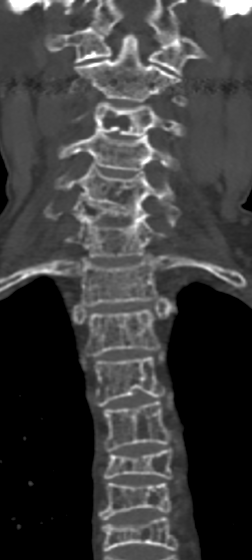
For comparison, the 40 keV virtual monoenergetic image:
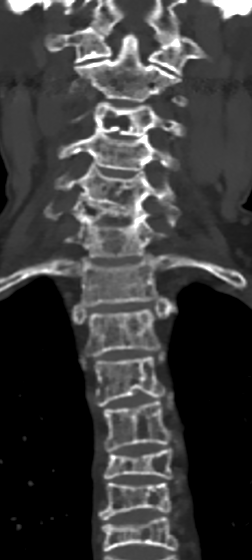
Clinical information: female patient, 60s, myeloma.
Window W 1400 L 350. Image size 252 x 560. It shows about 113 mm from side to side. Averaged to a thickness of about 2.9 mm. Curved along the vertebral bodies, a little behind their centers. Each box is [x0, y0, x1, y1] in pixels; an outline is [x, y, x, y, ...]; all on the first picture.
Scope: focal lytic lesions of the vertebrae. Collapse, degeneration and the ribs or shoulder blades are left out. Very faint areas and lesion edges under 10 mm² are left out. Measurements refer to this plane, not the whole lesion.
First image: coronal reconstruction of a spine CT, standard (polyenergetic) image; low-dose, no contrast.
The image shows C1 to T7.
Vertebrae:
C1: [46, 27, 203, 75]
C2: [70, 34, 186, 106]
C3: [93, 102, 184, 136]
C4: [58, 130, 179, 170]
C5: [54, 164, 172, 205]
C6: [45, 193, 172, 222]
C7: [65, 211, 175, 257]
T1: [82, 256, 155, 306]
T2: [85, 310, 158, 355]
T3: [95, 357, 164, 405]
T4: [104, 402, 169, 450]
T5: [104, 449, 173, 478]
T6: [100, 483, 171, 519]
T7: [102, 518, 177, 550]
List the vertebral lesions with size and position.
Focal osteolytic lesion, 11 mm, at [109, 75, 133, 91]; attenuation near 60 HU. Focal osteolytic lesion, 12 mm, at [104, 111, 129, 130]; attenuation near 10 HU. 17 mm focal osteolytic lesion, at [103, 147, 140, 158]. Focal osteolytic lesion, 11 mm, at [108, 184, 132, 202]; attenuation near 10 HU. Focal osteolytic lesion, 8 mm, at [83, 202, 96, 214]. Focal osteolytic lesion, 9 mm, at [103, 238, 122, 253]. Focal osteolytic lesion, 9 mm, at [104, 327, 116, 345]. Focal osteolytic lesion, 6 mm, at [129, 319, 138, 330]. Focal osteolytic lesion, 12 mm, seen as 2 separate areas, of which the first was measured, [98, 375, 111, 400] and [143, 363, 151, 375]. Focal osteolytic lesion, 10 mm, seen as 2 separate areas, of which the first was measured, [137, 416, 148, 437] and [154, 423, 163, 438]; attenuation near -20 HU. 8 mm focal osteolytic lesion, at [152, 455, 166, 472]. 10 mm focal osteolytic lesion, seen as 2 separate areas, of which the first was measured, [113, 488, 127, 508] and [148, 492, 157, 503]; attenuation near 40 HU. Focal osteolytic lesion, 5 mm, at [109, 533, 116, 543]. Focal osteolytic lesion, 10 mm, at [137, 526, 157, 539].
In all, 14 focal osteolytic lesions on this image. Largest: 17 mm.